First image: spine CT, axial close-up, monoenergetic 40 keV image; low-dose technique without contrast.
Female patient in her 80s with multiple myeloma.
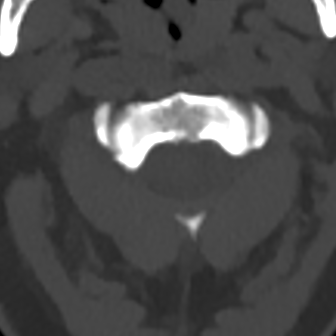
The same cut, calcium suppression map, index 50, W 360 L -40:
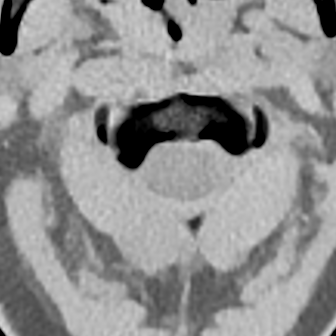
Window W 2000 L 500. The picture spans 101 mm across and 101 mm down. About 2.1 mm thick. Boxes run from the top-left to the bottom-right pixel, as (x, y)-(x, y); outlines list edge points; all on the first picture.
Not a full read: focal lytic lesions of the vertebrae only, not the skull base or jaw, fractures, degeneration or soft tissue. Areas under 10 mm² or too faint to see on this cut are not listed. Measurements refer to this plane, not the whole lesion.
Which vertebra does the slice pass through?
The slice cuts parts of C1 and C2.
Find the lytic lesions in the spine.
No lytic lesion is recorded on this cut.